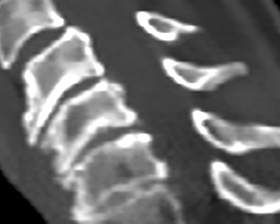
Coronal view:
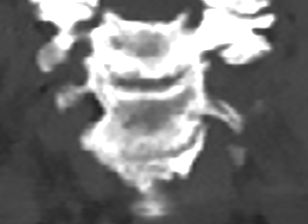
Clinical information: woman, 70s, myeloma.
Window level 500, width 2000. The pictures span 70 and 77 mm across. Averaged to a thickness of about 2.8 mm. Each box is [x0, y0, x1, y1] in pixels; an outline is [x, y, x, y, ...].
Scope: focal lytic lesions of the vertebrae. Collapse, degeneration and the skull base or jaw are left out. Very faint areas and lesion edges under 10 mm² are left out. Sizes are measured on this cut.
Sagittal and coronal CT close-ups of one vertebra, monoenergetic 40 keV image; non-contrast, dual-layer spectral CT.
The pictures show the cervical spine.
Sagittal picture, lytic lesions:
- Focal lytic lesion, 7 x 4 mm, at [67, 111, 81, 138].
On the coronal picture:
- Focal lytic lesion, 15 x 6 mm, outline [176, 99, 180, 101, 179, 108, 169, 112, 158, 127, 150, 128, 145, 121, 126, 124, 142, 109, 167, 105].
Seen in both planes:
Sagittal [67, 111, 81, 138] matches coronal [126, 99, 180, 128]; AP 4 mm, transverse 14 mm, craniocaudal 7 mm.